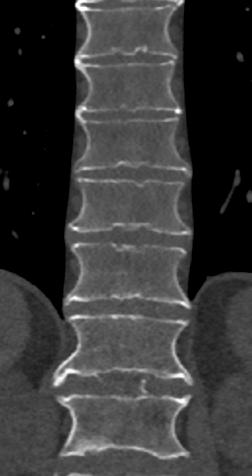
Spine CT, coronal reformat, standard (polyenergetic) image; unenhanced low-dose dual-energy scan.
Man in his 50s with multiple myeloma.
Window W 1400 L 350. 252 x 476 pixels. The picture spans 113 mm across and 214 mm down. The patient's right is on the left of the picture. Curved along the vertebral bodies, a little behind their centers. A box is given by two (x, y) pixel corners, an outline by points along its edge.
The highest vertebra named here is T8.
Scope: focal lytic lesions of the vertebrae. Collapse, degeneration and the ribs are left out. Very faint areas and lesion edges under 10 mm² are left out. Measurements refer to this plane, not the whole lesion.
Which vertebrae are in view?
The image shows T8 to L2.
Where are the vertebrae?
T8: (77, 5)-(176, 58)
T9: (77, 62)-(180, 111)
T10: (77, 118)-(188, 170)
T11: (68, 178)-(190, 234)
T12: (65, 243)-(191, 307)
L1: (53, 314)-(193, 385)
L2: (57, 395)-(190, 458)
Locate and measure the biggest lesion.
10 mm focal lytic lesion, at (130, 202)-(148, 221); attenuation near 70 HU.
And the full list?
10 mm focal lytic lesion, at (130, 202)-(148, 221); attenuation near 70 HU.
8 mm focal lytic lesion, at (153, 412)-(168, 425).